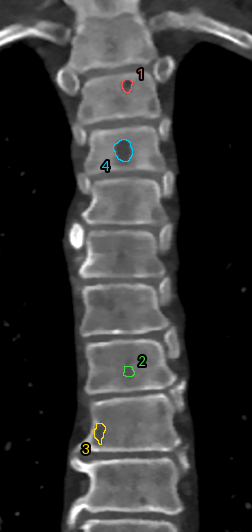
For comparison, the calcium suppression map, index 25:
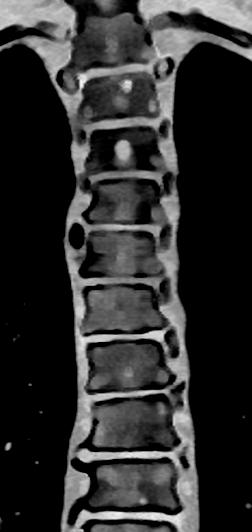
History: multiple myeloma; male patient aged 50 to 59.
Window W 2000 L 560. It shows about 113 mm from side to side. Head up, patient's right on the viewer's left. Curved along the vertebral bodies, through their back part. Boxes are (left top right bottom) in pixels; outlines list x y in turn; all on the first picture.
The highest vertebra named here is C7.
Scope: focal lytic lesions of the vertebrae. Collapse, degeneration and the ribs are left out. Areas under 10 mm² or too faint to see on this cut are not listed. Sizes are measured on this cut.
First image: coronal reconstruction of a spine CT, 40 keV virtual monoenergetic image; unenhanced low-dose dual-energy scan.
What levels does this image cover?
Levels shown: C7 to T10.
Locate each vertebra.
C7: (64 0 138 17); T1: (69 12 156 70); T2: (77 72 159 123); T3: (84 126 163 173); T4: (82 179 165 224); T5: (80 231 163 277); T6: (81 284 167 336); T7: (86 340 175 392); T8: (80 394 180 450); T9: (69 458 182 521); T10: (82 520 176 531)
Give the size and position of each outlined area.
1. Lytic lesion, 0.5 x 0.4 cm, at (122 80 131 91).
2. Lytic lesion, 0.5 x 0.4 cm, at (124 367 133 375).
3. Lytic lesion, 0.9 x 0.4 cm, at (95 424 104 443).
4. Lytic lesion, 1.0 x 0.8 cm, at (114 140 131 160).